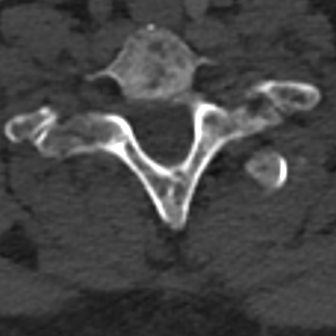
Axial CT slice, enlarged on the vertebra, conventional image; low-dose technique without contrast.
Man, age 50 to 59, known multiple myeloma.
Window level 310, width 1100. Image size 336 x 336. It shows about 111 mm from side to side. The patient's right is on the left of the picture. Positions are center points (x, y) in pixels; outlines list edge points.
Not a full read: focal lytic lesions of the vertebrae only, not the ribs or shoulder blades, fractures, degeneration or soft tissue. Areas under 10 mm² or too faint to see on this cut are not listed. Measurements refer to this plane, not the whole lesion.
The slice lies in the cervical and thoracic spine.
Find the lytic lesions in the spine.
5 x 3 mm osteolytic lesion, at center (153, 83). Osteolytic lesion, 6 x 4 mm, at center (157, 48).
Total: two osteolytic lesions.